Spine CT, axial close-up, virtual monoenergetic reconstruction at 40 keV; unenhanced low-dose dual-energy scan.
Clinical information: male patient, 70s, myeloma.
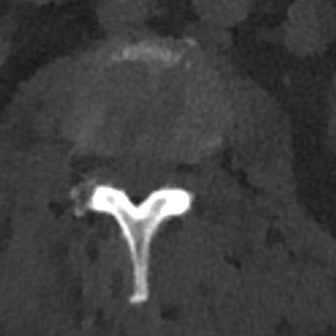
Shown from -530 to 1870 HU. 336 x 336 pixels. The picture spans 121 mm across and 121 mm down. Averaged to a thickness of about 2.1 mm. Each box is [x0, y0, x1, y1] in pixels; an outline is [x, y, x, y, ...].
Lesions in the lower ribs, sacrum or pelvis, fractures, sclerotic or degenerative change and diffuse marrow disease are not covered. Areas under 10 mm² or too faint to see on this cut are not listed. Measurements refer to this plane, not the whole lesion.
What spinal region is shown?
The slice lies in the lumbar spine.
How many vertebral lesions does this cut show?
No lytic lesion was outlined on this cut.